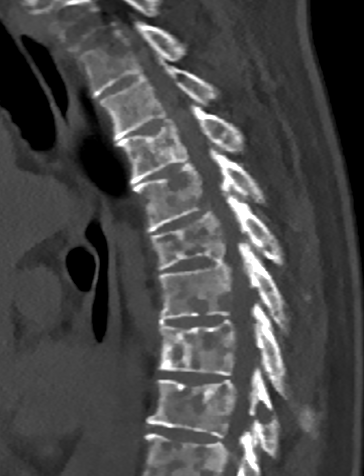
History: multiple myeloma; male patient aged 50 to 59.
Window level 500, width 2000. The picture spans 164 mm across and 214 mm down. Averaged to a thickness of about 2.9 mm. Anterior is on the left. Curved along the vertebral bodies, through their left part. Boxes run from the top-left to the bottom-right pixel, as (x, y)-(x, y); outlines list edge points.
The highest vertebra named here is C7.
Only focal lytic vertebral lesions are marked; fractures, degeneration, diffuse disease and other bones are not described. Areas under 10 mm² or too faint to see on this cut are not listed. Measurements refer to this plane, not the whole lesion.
Spine CT, sagittal reformat, virtual monoenergetic reconstruction at 40 keV; unenhanced low-dose dual-energy scan.
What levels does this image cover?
The image shows C7 to T10.
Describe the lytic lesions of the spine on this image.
Partly shown lytic lesion, in 2 parts, outline (94, 0) (101, 0) (98, 5) (113, 9) (112, 13) (106, 14) (108, 17) (104, 23) (112, 28) (113, 37) (127, 46) (119, 62) (130, 61) (131, 64) (121, 73) (123, 77) (111, 77) (116, 71) (107, 67) (109, 56) (102, 46) (80, 51) (82, 45) (79, 42) (70, 43) (66, 51) (84, 64) (90, 86) (87, 87) (79, 68) (53, 48) (40, 27) (31, 21) (31, 16) (59, 11) (70, 5) (89, 6) (87, 12) (95, 14) (99, 10) (91, 4) and (36, 0)-(53, 8).
11 by 4 mm lytic lesion, in 2 parts (size of the first), (142, 147)-(157, 166) and (155, 139)-(173, 146).
11 by 7 mm lytic lesion, in 2 parts (size of the first), (168, 174)-(191, 190) and (141, 193)-(149, 202).
5 by 4 mm lytic lesion, at (166, 195)-(176, 204).
9 by 5 mm lytic lesion, at (163, 235)-(180, 248).
11 by 5 mm lytic lesion, in 2 parts (size of the first), (185, 228)-(208, 239) and (187, 244)-(205, 254).
10 by 7 mm lytic lesion, at (187, 297)-(208, 314).
6 by 6 mm lytic lesion, at (217, 296)-(229, 309).
7 by 5 mm lytic lesion, at (172, 345)-(182, 358).
8 by 7 mm lytic lesion, in 2 parts (size of the first), (202, 333)-(216, 349) and (220, 325)-(228, 334).
15 by 8 mm lytic lesion, in 2 parts (size of the first), outline (185, 388) (190, 388) (193, 394) (202, 395) (201, 401) (204, 406) (200, 413) (194, 411) (186, 399) (174, 395) (176, 392) (180, 392) and (218, 385)-(227, 397).
11 by 7 mm lytic lesion, at (257, 401)-(271, 423).
Partly shown lytic lesion, in 3 parts, (165, 460)-(184, 475), (150, 468)-(158, 475) and (161, 443)-(171, 449).
Partly shown lytic lesion, outline (201, 445) (205, 448) (206, 453) (203, 468) (211, 472) (212, 475) (200, 475) (194, 468) (194, 465) (200, 459) (196, 455) (194, 449).